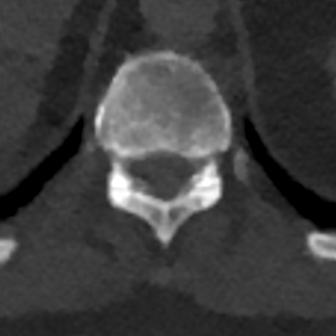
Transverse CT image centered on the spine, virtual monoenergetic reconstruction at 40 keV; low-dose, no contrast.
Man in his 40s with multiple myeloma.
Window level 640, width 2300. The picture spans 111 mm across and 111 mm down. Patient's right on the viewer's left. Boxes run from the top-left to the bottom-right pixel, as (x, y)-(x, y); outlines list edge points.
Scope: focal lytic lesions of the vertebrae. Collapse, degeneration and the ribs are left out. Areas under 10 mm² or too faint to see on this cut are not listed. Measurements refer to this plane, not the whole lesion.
Thoracic spine.
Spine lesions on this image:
No lytic lesion is recorded on this cut.